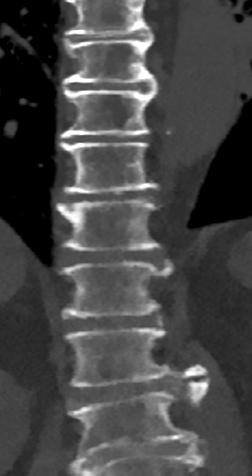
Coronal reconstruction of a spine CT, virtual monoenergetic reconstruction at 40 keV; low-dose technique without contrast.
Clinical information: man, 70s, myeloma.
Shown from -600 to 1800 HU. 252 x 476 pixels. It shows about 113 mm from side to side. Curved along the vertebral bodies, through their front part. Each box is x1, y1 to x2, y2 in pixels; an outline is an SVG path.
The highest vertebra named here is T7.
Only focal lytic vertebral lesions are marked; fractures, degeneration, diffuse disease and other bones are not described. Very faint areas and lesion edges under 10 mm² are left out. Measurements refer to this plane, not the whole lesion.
Levels shown: T7 to L3.
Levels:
T7: x1=68 y1=0 x2=146 y2=34; T8: x1=63 y1=32 x2=155 y2=87; T9: x1=61 y1=88 x2=156 y2=136; T10: x1=61 y1=142 x2=157 y2=193; T11: x1=57 y1=201 x2=157 y2=250; T12: x1=63 y1=262 x2=172 y2=317; L1: x1=67 y1=328 x2=190 y2=386; L2: x1=70 y1=384 x2=206 y2=466; L3: x1=74 y1=454 x2=201 y2=475
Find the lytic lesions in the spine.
[{"label": "focal osteolytic lesion", "size": "15 x 10 mm", "location": "x1=105 y1=45 x2=131 y2=72"},
{"label": "focal osteolytic lesion", "size": "13 x 8 mm", "location": "x1=103 y1=95 x2=127 y2=121"},
{"label": "focal osteolytic lesion", "size": "5 x 3 mm", "location": "x1=100 y1=371 x2=110 y2=377"}]